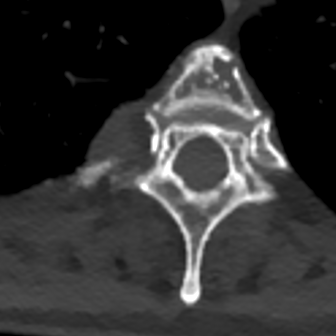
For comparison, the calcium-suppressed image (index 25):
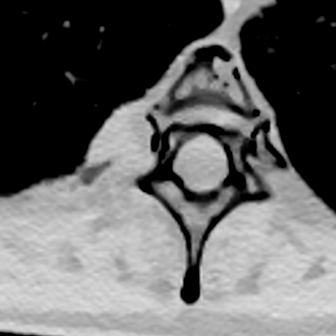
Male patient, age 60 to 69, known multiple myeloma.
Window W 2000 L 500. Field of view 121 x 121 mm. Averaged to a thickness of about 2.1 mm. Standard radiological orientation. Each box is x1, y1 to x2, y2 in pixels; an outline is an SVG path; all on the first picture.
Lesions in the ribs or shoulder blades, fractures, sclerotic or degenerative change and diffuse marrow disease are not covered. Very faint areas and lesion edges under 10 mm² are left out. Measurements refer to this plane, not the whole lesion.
First image: spine CT, axial close-up, 40 keV virtual monoenergetic image; low-dose, no contrast.
Region: thoracic spine.
Lesions:
18 by 10 mm focal lytic lesion, in 2 parts (size of the first), outline M214 59L231 63V75L242 93L241 101H233L225 92L229 87L228 80L220 82L215 87L210 86L219 77L218 73L213 70Z and outline M202 72L207 75L204 79L207 85L205 88H199L192 83L188 95L176 96L175 93L183 87V82L187 78Z.
Total: one focal lytic lesion.